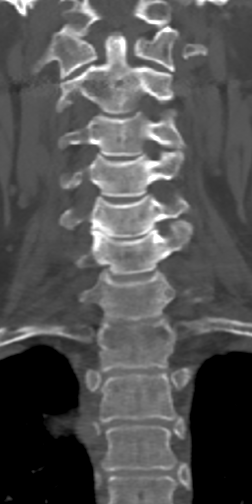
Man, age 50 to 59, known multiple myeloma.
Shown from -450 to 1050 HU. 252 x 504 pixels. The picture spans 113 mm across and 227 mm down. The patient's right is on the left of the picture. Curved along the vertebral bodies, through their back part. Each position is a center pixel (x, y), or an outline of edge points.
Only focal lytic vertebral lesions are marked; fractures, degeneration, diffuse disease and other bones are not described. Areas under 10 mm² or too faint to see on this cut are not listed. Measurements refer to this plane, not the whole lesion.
Coronal CT reformat of the spine, conventional reconstruction; unenhanced low-dose dual-energy scan.
Levels shown: C1 to T4.
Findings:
Osteolytic lesion, 1.4 x 0.7 cm, at center (95, 89); about 100 HU inside. Osteolytic lesion, 1.4 x 1.1 cm, seen as 2 separate areas, of which the first was measured, center (117, 334) and center (154, 332); about 100 HU inside.
Summary: two osteolytic lesions.